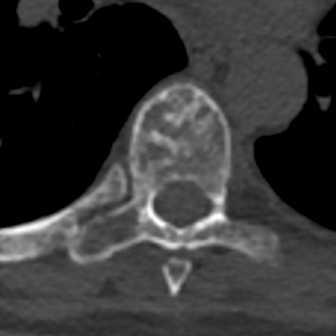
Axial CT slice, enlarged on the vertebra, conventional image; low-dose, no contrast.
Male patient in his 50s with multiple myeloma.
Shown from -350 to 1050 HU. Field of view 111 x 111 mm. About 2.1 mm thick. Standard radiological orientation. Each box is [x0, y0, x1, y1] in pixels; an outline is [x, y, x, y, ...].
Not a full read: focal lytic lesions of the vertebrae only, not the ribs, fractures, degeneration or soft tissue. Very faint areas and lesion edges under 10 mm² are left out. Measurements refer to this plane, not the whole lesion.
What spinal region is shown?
The slice lies in the thoracic spine.
The vertebra's cross-section is at [71, 83, 277, 263].
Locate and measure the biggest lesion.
Focal lytic lesion, 16 by 11 mm, outline [155, 104, 169, 104, 170, 108, 166, 109, 160, 118, 175, 128, 187, 122, 188, 134, 172, 138, 160, 132, 158, 127, 143, 129, 145, 114].
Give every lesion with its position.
- Focal lytic lesion, 11 by 6 mm, outline [148, 143, 162, 145, 167, 152, 157, 159, 149, 159, 146, 165, 140, 168, 139, 155, 147, 150].
- Focal lytic lesion, 16 by 11 mm, outline [155, 104, 169, 104, 170, 108, 166, 109, 160, 118, 175, 128, 187, 122, 188, 134, 172, 138, 160, 132, 158, 127, 143, 129, 145, 114].
- Focal lytic lesion, 5 by 3 mm, at [195, 148, 206, 162].
- Focal lytic lesion, 5 by 3 mm, at [198, 107, 209, 117].
- Focal lytic lesion, 8 by 4 mm, at [213, 125, 224, 150].